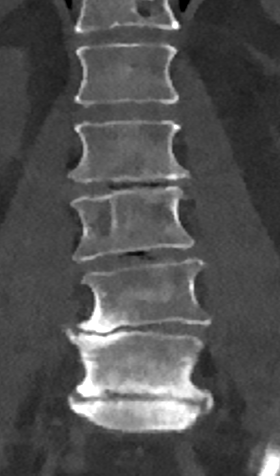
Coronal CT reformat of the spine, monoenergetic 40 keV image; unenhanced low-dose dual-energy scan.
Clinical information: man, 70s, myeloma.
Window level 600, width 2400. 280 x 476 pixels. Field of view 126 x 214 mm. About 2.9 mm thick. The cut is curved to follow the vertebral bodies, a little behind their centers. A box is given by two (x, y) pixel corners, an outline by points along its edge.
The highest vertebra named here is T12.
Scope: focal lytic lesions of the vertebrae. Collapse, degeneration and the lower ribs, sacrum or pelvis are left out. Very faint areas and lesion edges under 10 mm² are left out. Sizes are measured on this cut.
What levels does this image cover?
Levels shown: T12 to L5.
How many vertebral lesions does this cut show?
Three focal lytic lesions.
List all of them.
Partly shown focal lytic lesion, at (137, 0)-(162, 16).
15 x 9 mm focal lytic lesion, at (90, 201)-(110, 234).
9 x 5 mm focal lytic lesion, at (155, 203)-(169, 220).